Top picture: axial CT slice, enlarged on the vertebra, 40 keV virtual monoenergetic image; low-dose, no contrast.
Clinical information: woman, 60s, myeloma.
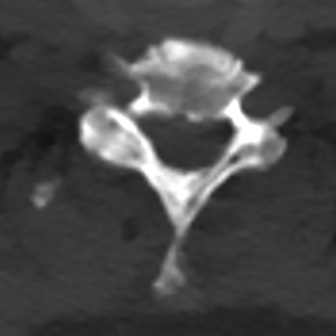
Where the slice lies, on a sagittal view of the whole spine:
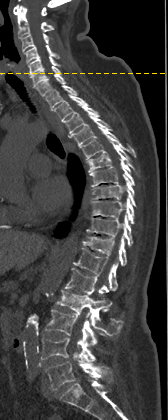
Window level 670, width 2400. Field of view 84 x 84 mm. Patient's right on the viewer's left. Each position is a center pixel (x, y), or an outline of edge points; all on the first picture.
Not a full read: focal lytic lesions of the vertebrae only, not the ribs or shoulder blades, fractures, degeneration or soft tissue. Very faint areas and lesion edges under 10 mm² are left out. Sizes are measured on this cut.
The slice cuts parts of C5, C6 and C7.
Spine lesions on this image:
No lytic lesion is recorded on this cut.